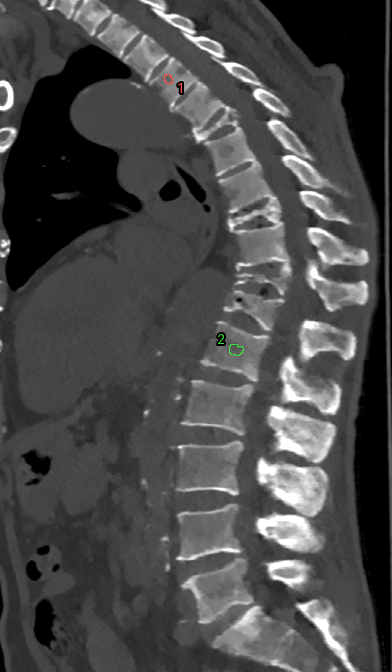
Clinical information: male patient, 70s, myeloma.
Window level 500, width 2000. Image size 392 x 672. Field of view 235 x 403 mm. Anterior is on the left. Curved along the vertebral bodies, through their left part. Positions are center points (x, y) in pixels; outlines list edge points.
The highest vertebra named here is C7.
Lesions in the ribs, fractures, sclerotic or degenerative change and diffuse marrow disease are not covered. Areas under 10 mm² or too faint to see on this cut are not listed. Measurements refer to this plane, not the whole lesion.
Spine CT, sagittal reformat, monoenergetic 40 keV image; unenhanced low-dose dual-energy scan.
Vertebrae in view: C7 to L5.
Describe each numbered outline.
1. Focal lytic lesion, 0.5 x 0.4 cm, at center (168, 78).
2. Focal lytic lesion, 0.8 x 0.6 cm, at center (236, 349).